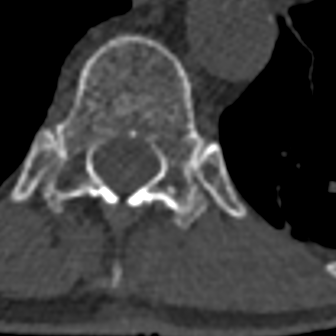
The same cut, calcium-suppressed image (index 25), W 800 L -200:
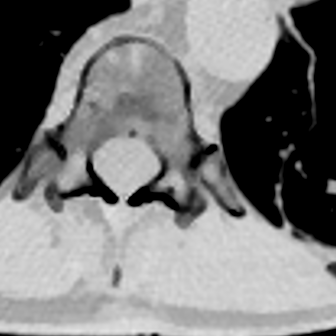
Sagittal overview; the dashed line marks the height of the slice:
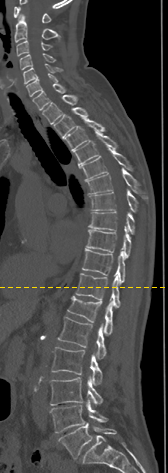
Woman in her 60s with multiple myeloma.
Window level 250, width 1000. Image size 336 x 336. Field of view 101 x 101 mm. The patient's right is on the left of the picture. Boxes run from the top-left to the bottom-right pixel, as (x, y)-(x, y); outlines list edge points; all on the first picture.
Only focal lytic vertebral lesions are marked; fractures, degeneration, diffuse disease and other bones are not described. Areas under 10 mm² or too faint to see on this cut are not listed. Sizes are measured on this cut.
Top picture: axial CT slice, enlarged on the vertebra, conventional reconstruction; non-contrast, dual-layer spectral CT.
Level: T11.
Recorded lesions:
13 by 5 mm lytic lesion, outline (80, 152) (85, 155) (82, 171) (69, 188) (62, 189) (61, 174) (70, 168) (71, 158). 4 by 3 mm lytic lesion, at (104, 50)-(117, 62). Lytic lesion, 9 by 3 mm, at (132, 45)-(141, 75).
In all, three lytic lesions on this image. The largest measures 13 by 5 mm.